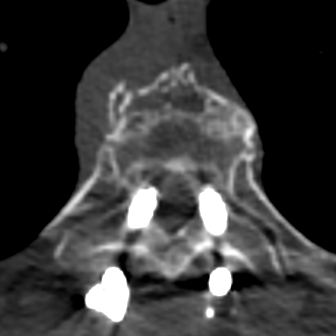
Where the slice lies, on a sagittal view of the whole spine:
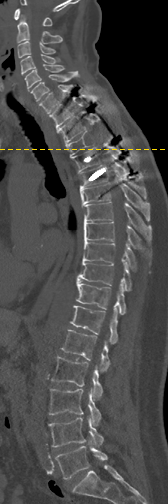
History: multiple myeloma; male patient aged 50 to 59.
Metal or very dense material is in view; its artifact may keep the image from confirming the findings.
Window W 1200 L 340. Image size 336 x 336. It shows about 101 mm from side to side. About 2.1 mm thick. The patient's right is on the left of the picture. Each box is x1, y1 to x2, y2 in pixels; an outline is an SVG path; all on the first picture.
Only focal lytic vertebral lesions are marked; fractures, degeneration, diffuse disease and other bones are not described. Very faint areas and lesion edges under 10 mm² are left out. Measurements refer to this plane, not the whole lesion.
Top picture: transverse CT image centered on the spine, conventional image; low-dose technique without contrast.
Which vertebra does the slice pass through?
The slice cuts parts of T3 and T4.
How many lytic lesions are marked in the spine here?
One focal osteolytic lesion.
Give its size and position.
Focal osteolytic lesion, 1.0 x 0.6 cm, at x1=171 y1=90 x2=203 y2=111.